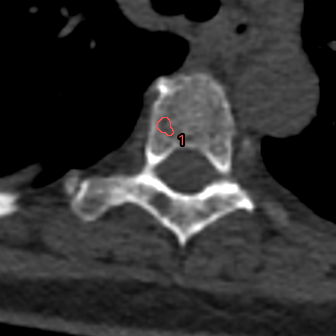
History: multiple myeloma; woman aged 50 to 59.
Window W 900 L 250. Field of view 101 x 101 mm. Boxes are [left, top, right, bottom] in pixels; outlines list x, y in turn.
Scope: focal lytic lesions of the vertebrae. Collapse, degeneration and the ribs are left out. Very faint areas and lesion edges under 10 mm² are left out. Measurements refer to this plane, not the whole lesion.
Axial CT of the spine, zoomed in, standard (polyenergetic) image; unenhanced low-dose dual-energy scan.
Thoracic spine.
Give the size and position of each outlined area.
1. 5 mm lytic lesion, at [158, 118, 172, 134].